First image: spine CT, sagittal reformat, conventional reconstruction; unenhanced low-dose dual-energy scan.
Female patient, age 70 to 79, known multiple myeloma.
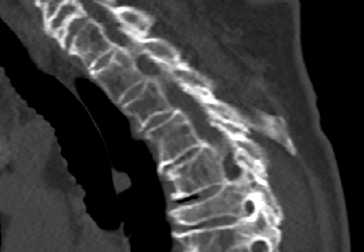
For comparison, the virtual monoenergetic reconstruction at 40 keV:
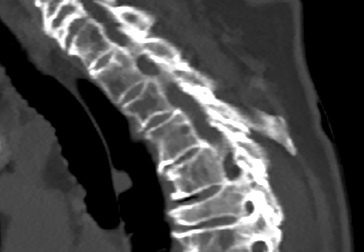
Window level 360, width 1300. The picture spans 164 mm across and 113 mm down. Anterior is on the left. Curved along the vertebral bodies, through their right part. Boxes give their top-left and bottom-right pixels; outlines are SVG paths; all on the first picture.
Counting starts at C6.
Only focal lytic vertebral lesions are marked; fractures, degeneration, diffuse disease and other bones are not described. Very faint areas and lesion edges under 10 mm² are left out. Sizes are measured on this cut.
Vertebrae in view: C6 to T7.
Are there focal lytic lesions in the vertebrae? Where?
Osteolytic lesion, 11 x 6 mm, at x1=90 y1=28 x2=104 y2=51. Osteolytic lesion, 10 x 7 mm, at x1=107 y1=75 x2=123 y2=95. 12 x 8 mm osteolytic lesion, outline M146 94L156 100V105L147 112L143 119H141L138 114L131 111V108L135 102L143 99Z. 9 x 7 mm osteolytic lesion, seen as 2 separate areas, of which the first was measured, x1=218 y1=230 x2=232 y2=248 and x1=200 y1=232 x2=210 y2=245.
Total: four osteolytic lesions. The largest measures 12 x 8 mm.